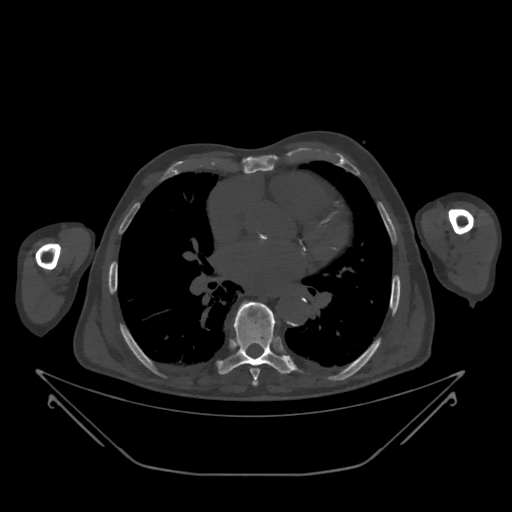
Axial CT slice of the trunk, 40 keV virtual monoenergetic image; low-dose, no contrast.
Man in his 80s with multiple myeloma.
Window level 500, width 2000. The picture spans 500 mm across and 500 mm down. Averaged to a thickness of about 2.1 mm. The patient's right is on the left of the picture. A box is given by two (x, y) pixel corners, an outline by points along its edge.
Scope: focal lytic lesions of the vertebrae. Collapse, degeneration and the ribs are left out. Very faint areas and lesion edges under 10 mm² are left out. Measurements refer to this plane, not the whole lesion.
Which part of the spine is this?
Thoracic spine.
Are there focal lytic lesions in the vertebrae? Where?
No lytic lesion was outlined on this cut.